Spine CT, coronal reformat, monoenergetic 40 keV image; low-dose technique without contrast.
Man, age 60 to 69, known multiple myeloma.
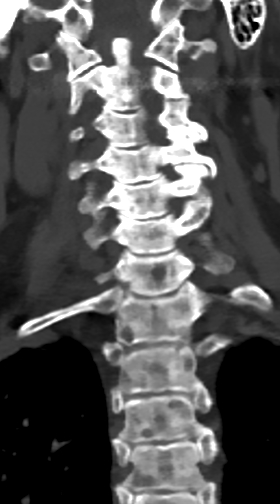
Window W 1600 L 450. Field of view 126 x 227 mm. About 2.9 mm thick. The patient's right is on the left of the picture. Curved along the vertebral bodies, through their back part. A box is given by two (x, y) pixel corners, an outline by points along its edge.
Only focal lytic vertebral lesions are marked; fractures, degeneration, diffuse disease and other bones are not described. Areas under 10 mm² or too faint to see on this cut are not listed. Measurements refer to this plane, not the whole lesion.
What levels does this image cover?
Levels shown: C1 to T5.
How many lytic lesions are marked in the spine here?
Eight focal lytic lesions.
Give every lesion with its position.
8 by 6 mm focal lytic lesion, at (151, 264)-(166, 281).
7 by 5 mm focal lytic lesion, at (122, 327)-(132, 341).
8 by 4 mm focal lytic lesion, at (148, 363)-(165, 372).
5 by 4 mm focal lytic lesion, at (184, 360)-(192, 369).
5 by 3 mm focal lytic lesion, at (143, 429)-(153, 436).
7 by 3 mm focal lytic lesion, at (169, 400)-(183, 407).
10 by 6 mm focal lytic lesion, at (132, 473)-(153, 486).
6 by 5 mm focal lytic lesion, at (160, 465)-(172, 476).